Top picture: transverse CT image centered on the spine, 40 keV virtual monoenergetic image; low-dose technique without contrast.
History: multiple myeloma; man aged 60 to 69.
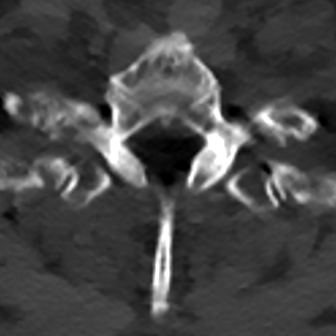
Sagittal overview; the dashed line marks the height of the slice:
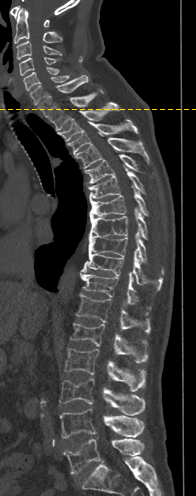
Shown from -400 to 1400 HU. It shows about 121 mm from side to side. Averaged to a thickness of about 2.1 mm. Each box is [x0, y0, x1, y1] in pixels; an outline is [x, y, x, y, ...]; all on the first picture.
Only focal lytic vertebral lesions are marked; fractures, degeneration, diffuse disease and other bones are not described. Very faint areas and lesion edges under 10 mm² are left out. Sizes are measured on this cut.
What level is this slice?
The slice cuts parts of C7, T1 and T2.
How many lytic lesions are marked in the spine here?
One focal osteolytic lesion.
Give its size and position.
- Focal osteolytic lesion, 11 mm, at [123, 60, 147, 86].